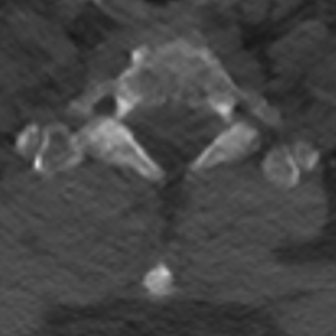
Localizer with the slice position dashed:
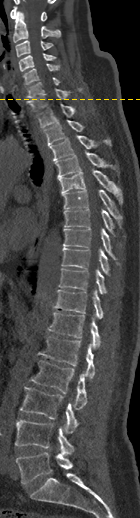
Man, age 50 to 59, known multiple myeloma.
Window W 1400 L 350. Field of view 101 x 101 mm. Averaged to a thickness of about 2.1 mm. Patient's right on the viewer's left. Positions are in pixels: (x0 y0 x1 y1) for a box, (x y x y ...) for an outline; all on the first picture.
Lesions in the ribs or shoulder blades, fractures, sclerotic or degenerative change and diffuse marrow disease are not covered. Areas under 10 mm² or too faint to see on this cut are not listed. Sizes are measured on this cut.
Top picture: spine CT, axial close-up, conventional image; low-dose technique without contrast.
The slice cuts parts of C7 and T1.
Recorded lesions:
No lytic lesion was outlined on this cut.